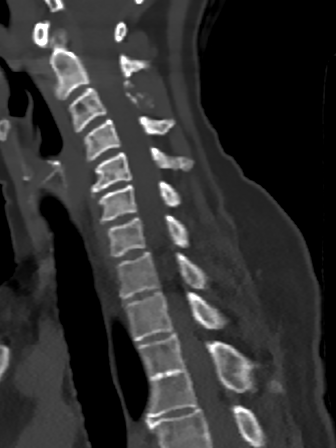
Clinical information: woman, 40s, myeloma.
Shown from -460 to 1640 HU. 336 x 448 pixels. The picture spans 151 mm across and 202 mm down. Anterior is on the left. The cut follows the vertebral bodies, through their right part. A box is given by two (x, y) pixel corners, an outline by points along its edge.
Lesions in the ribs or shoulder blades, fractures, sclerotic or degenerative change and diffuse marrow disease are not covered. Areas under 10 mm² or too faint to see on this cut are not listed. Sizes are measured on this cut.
Sagittal CT reformat of the spine, monoenergetic 40 keV image; non-contrast, dual-layer spectral CT.
The image shows C1 to T5.
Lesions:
[{"label": "focal osteolytic lesion", "size": "5 x 4 mm", "location": "(76, 103)-(85, 112)"}]